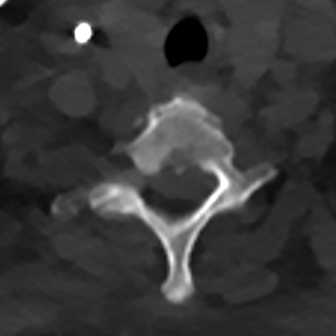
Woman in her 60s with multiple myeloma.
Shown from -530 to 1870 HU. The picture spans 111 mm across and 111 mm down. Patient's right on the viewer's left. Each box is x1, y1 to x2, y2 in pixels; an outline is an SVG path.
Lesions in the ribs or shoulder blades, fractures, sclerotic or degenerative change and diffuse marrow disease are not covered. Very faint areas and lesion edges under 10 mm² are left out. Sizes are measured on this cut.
Axial CT slice, enlarged on the vertebra, monoenergetic 40 keV image; low-dose technique without contrast.
Region: cervical and thoracic spine.
Vertebra: x1=103 y1=99 x2=276 y2=301.
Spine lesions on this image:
- 11 x 7 mm focal lytic lesion, outline M175 148L181 149L190 159V164L197 167L186 168L181 165L174 168L166 165L165 161L170 158V153Z.